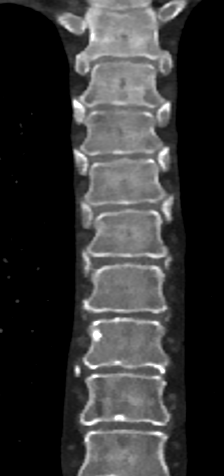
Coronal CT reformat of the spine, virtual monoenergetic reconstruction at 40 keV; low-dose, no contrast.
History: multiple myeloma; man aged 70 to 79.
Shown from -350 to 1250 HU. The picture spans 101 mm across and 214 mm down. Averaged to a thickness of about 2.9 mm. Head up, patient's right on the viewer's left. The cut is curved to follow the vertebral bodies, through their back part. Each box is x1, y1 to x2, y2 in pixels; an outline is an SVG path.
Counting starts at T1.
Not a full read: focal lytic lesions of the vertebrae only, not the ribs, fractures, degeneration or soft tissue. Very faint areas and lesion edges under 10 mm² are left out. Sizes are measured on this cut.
Vertebrae in view: T1 to T10.
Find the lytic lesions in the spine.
Focal osteolytic lesion, 7 x 3 mm, at x1=96 y1=400 x2=103 y2=415.
Total: one focal osteolytic lesion.